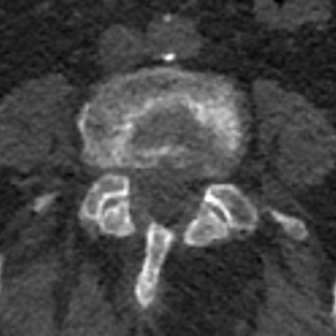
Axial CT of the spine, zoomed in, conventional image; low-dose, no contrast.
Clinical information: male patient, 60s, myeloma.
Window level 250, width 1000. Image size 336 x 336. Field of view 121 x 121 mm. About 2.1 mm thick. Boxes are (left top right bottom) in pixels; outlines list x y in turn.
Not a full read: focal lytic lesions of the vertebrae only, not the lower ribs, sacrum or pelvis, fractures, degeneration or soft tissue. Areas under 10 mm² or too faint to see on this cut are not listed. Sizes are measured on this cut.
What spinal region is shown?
Region: lumbar spine.
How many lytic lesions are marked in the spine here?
No lytic lesion is recorded on this cut.